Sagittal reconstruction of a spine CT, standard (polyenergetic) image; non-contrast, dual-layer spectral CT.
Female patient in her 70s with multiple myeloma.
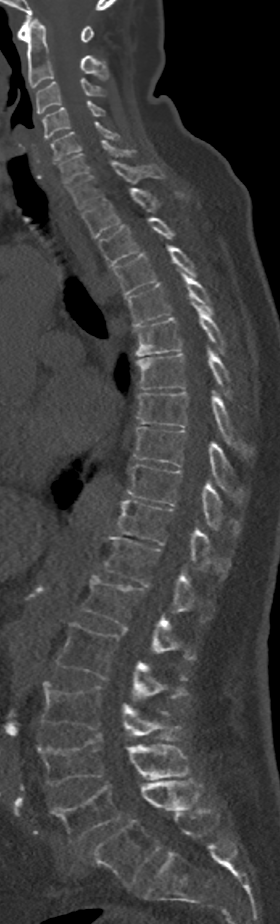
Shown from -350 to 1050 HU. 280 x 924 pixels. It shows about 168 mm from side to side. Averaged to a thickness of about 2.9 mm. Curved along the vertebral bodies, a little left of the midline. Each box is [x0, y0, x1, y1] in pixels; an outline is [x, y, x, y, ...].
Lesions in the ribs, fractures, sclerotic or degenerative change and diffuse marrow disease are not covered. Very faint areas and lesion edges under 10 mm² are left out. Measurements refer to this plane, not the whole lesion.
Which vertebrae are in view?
Vertebrae in view: C1 to L5.
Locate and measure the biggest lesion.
Focal lytic lesion, 15 x 7 mm, at [128, 831, 150, 849].
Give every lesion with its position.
- Focal lytic lesion, 13 x 9 mm, at [31, 49, 47, 67].
- Focal lytic lesion, 7 x 4 mm, at [88, 221, 96, 228].
- Focal lytic lesion, 12 x 6 mm, at [102, 242, 114, 258].
- Focal lytic lesion, 12 x 6 mm, at [122, 271, 134, 288].
- Focal lytic lesion, 10 x 5 mm, at [153, 331, 161, 345].
- Focal lytic lesion, 6 x 4 mm, at [172, 408, 179, 417].
- Focal lytic lesion, 8 x 4 mm, at [135, 467, 142, 479].
- Focal lytic lesion, 8 x 5 mm, at [127, 503, 136, 514].
- Focal lytic lesion, 6 x 4 mm, at [96, 796, 104, 804].
- Focal lytic lesion, 15 x 7 mm, at [128, 831, 150, 849].